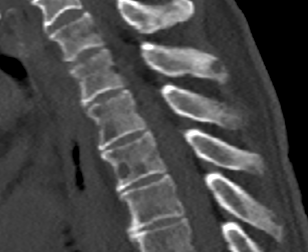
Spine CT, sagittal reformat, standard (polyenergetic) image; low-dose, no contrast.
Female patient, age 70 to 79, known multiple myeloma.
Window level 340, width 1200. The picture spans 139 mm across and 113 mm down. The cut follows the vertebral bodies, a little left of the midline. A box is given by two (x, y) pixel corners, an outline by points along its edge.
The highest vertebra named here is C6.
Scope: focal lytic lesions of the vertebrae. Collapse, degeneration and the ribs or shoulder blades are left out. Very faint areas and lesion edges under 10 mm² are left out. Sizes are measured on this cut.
The image shows C6 to T5.
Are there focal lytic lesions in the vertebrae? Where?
| Finding | Size | Location |
|---|---|---|
| focal osteolytic lesion | 8 by 5 mm | (105, 122)-(115, 139) |
| focal osteolytic lesion | 7 by 5 mm | in 2 parts (size of the first), (118, 162)-(128, 177) and (136, 164)-(143, 173) |
| focal osteolytic lesion | 10 by 6 mm | (140, 206)-(159, 221) |
| focal osteolytic lesion | 6 by 3 mm | (156, 234)-(165, 245) |